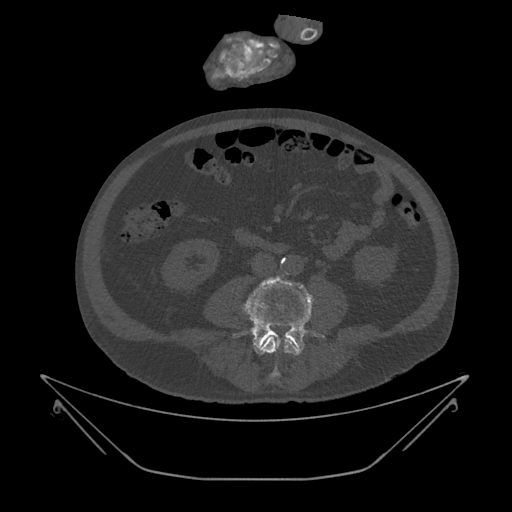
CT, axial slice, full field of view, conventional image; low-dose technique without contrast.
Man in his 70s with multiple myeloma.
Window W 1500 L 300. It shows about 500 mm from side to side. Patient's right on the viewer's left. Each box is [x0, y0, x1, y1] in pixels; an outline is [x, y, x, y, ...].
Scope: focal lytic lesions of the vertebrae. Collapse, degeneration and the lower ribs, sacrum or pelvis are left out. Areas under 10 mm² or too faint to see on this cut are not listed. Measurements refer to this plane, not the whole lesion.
Region: lumbar spine.
Findings:
No lytic lesion is recorded on this cut.